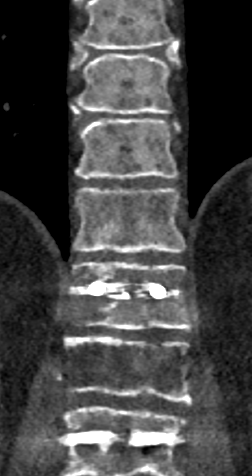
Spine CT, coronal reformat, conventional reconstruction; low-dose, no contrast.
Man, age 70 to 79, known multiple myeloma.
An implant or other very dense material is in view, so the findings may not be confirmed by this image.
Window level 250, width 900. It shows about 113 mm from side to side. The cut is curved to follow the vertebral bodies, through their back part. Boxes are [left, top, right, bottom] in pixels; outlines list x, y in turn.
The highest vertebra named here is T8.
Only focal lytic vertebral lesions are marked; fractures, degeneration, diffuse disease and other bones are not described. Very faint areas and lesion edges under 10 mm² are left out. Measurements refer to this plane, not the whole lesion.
The image shows T8 to L2.
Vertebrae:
T8: [81, 0, 171, 48]; T9: [77, 54, 172, 113]; T10: [75, 120, 178, 178]; T11: [73, 187, 184, 252]; T12: [70, 262, 195, 329]; L1: [62, 336, 191, 403]; L2: [59, 406, 184, 475]
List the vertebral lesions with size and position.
- Focal osteolytic lesion, 5 mm, at [105, 125, 115, 132].